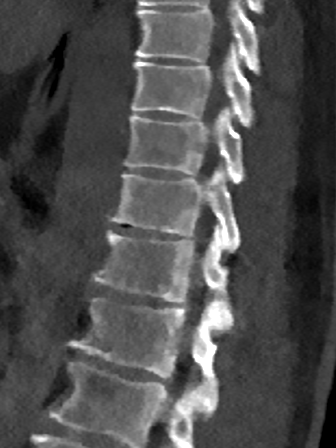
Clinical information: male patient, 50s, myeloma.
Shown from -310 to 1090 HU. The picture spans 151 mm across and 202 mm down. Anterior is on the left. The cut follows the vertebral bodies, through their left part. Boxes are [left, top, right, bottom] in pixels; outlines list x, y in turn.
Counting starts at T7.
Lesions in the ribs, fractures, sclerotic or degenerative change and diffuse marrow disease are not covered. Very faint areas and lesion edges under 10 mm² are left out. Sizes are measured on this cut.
Sagittal CT reformat of the spine, 40 keV virtual monoenergetic image; low-dose technique without contrast.
Levels shown: T7 to L3.
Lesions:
No lytic lesion was outlined on this cut.